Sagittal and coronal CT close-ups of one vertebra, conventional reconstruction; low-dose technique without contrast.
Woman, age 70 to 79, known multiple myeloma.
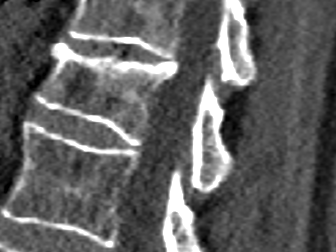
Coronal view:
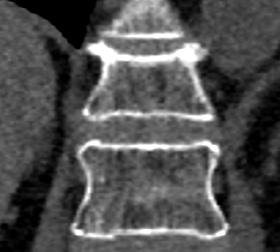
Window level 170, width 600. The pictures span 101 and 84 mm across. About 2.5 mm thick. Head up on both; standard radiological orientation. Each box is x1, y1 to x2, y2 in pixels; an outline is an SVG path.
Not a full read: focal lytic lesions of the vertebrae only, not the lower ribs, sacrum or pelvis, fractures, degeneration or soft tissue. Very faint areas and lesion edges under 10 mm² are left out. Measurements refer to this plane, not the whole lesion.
The pictures show the thoracic and lumbar spine.
The pictures are centered on T12. Neighbors in view: T11 and L1.
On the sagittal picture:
[{"label": "lytic lesion", "size": "10 x 7 mm", "location": "outline M82 68L94 77L89 82V90L83 97L68 96V80Z"}]
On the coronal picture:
[{"label": "lytic lesion", "size": "9 x 4 mm", "location": "x1=152 y1=69 x2=166 y2=97"}]
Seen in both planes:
The lesion at x1=68 y1=68 x2=94 y2=97 (sagittal) is the one at x1=152 y1=69 x2=166 y2=97 (coronal): 8 mm front to back, 4 mm side to side, 9 mm tall.